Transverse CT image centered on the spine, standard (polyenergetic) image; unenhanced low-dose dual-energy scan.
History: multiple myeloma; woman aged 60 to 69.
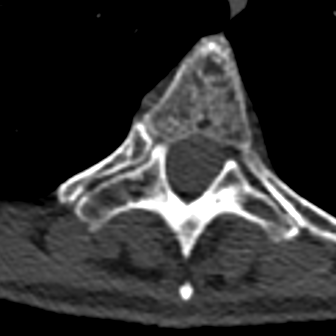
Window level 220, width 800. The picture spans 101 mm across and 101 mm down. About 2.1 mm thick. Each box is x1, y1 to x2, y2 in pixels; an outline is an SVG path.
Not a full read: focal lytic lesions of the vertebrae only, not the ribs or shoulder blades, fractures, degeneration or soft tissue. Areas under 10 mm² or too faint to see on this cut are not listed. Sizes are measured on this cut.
Thoracic spine.
Lesions:
Focal osteolytic lesion, 6 x 4 mm, at x1=202 y1=59 x2=221 y2=74.
Summary: one focal osteolytic lesion.